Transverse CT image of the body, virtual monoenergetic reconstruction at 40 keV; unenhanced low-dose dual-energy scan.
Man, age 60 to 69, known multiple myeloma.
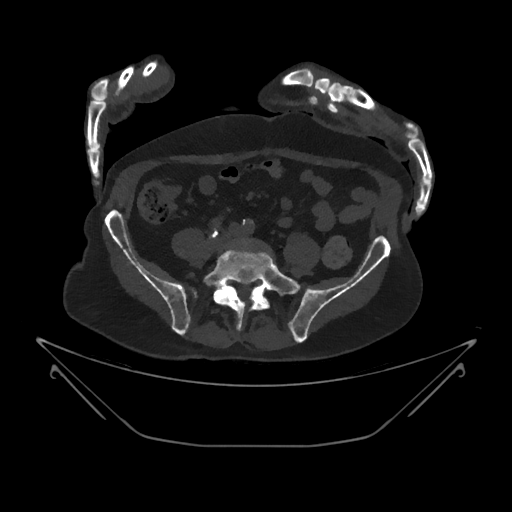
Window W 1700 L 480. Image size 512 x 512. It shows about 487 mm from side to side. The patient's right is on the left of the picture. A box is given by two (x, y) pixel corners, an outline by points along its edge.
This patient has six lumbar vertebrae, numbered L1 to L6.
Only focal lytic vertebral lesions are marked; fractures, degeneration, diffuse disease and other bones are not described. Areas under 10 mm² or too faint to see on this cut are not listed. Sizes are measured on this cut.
The slice lies in the lumbar spine.
The vertebra's cross-section is at (204, 251)-(299, 327).
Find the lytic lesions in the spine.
No lytic lesion is recorded on this cut.